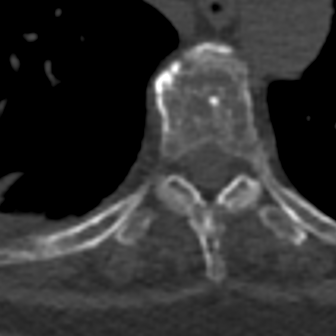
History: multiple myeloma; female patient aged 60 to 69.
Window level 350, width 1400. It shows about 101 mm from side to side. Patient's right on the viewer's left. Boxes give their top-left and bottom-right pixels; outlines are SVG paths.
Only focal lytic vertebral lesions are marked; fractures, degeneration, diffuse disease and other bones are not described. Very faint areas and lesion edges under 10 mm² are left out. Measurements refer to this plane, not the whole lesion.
Axial CT slice, enlarged on the vertebra, standard (polyenergetic) image; non-contrast, dual-layer spectral CT.
Region: thoracic spine.
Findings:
- 25 x 12 mm lytic lesion, in 2 parts (size of the first), outline M215 71L224 72L237 86V100L246 110V129L240 137L235 135V115L225 103L227 93L224 87L181 84L184 76L211 74Z and x1=187 y1=97 x2=208 y2=116.